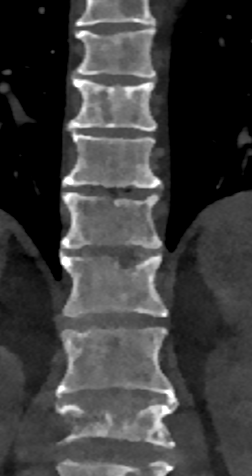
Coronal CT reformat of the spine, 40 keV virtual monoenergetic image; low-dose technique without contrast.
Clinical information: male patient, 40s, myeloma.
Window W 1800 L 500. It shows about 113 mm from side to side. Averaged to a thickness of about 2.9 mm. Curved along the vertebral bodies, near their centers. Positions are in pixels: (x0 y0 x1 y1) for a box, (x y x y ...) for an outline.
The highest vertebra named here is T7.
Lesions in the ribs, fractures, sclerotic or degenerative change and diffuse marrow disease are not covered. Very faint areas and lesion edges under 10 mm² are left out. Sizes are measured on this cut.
The image shows T7 to L3.
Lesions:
[{"label": "lytic lesion", "size": "partly visible", "location": "(121 0 139 15)"},
{"label": "lytic lesion", "size": "14 x 5 mm", "location": "(100 90 111 121)"},
{"label": "lytic lesion", "size": "17 x 6 mm", "location": "outline (84 201 89 201 88 203 90 205 95 205 97 201 113 201 114 206 108 206 95 214 85 214 77 208 83 206)"},
{"label": "lytic lesion", "size": "6 x 4 mm", "location": "(136 370 149 380)"},
{"label": "lytic lesion", "size": "15 x 8 mm", "location": "outline (88 410 92 410 95 414 102 416 102 419 90 422 82 428 79 428 74 421 69 419 69 414 74 418 80 418)"},
{"label": "lytic lesion", "size": "partly visible", "location": "(140 465 152 475)"}]